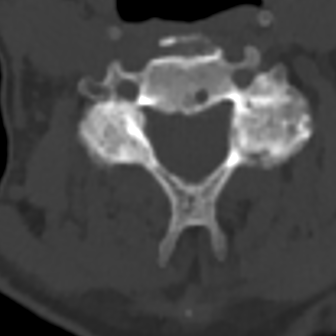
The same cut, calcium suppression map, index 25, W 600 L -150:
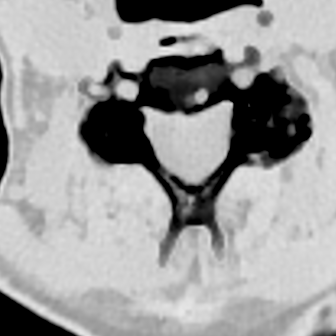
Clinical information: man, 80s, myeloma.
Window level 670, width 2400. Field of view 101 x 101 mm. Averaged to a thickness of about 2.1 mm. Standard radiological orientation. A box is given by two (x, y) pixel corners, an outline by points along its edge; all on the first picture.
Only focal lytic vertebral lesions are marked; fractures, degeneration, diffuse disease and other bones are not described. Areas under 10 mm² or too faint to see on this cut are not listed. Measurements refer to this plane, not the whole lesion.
Top picture: spine CT, axial close-up, 40 keV virtual monoenergetic image; unenhanced low-dose dual-energy scan.
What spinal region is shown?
Cervical spine.
The slice cuts parts of C4 and C5.
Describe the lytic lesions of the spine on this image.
No lytic lesion is recorded on this cut.